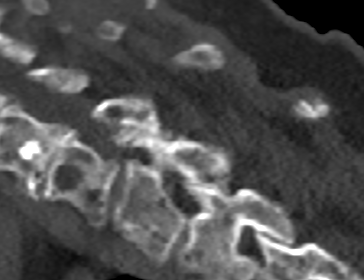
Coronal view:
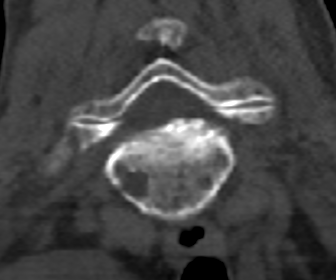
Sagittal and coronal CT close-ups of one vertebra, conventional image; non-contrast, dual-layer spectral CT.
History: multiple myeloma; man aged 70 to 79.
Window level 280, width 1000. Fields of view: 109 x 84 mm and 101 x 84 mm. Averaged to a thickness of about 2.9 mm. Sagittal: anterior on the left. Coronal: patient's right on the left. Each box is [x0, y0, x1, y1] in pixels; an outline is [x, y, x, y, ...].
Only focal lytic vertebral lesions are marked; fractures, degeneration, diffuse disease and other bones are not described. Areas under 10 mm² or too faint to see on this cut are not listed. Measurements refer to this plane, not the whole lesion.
The pictures show the cervical and thoracic spine.
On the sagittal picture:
Focal lytic lesion, 8 x 8 mm, outline [60, 165, 72, 165, 80, 171, 80, 180, 75, 188, 62, 190, 55, 183, 55, 172].
Focal lytic lesion, 5 x 4 mm, at [87, 189, 99, 204].
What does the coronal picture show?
- Focal lytic lesion, 13 x 8 mm, outline [118, 162, 125, 165, 130, 172, 142, 172, 147, 175, 145, 196, 133, 197, 123, 191, 122, 183, 116, 176].
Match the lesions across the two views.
Sagittal [55, 165, 80, 190] matches coronal [116, 162, 147, 197].